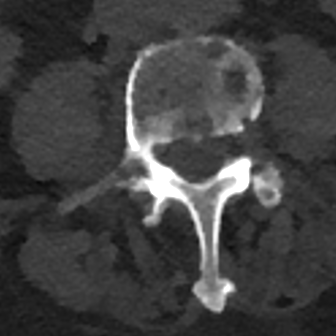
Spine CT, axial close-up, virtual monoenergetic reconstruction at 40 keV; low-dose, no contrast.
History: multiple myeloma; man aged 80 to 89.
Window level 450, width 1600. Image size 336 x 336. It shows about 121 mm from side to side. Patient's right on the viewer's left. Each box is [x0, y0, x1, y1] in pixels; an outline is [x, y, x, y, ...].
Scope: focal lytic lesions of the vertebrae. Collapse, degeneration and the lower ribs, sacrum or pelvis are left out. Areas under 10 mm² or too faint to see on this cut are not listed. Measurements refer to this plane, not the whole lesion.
Region: lumbar spine.
Vertebra: [59, 37, 280, 310].
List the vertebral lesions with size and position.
- Osteolytic lesion, 7 x 6 mm, at [208, 42, 225, 58].
- Osteolytic lesion, 9 x 7 mm, at [225, 70, 245, 93].